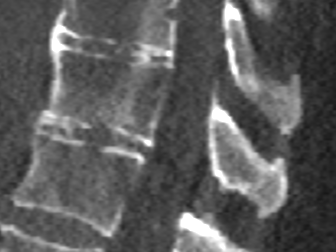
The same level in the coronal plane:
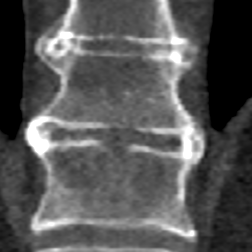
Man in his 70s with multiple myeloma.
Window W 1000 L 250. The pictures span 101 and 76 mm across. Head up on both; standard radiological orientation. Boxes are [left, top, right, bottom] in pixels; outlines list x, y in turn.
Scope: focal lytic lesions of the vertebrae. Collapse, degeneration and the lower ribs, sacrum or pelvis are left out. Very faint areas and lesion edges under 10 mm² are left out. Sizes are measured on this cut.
Two enlarged CT reformats of a vertebra, sagittal then coronal, conventional image; low-dose, no contrast.
Region: thoracic and lumbar spine.
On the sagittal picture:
- Focal osteolytic lesion, partly visible, at [76, 0, 146, 39]; mean about 50 HU.
- Focal osteolytic lesion, 1.9 x 1.4 cm, at [63, 56, 127, 102]; mean about 50 HU.
- Focal osteolytic lesion, 1.0 x 0.7 cm, at [144, 68, 172, 91]; mean about 50 HU.
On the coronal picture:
Focal osteolytic lesion, partly visible, at [80, 0, 153, 37]; mean about 60 HU.
Focal osteolytic lesion, 2.7 x 1.4 cm, at [68, 56, 157, 102]; mean about 40 HU.
Focal osteolytic lesion, 1.4 x 0.8 cm, at [55, 151, 95, 187]; mean about 50 HU.
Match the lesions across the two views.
Sagittal [63, 56, 127, 102] matches coronal [68, 56, 157, 102]; AP 19 mm, transverse 27 mm, craniocaudal 14 mm.